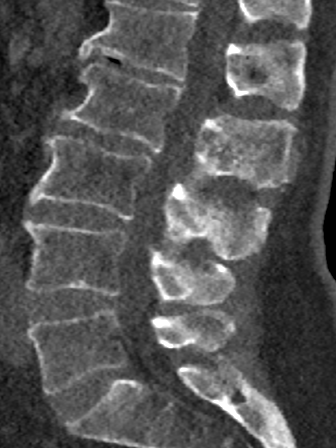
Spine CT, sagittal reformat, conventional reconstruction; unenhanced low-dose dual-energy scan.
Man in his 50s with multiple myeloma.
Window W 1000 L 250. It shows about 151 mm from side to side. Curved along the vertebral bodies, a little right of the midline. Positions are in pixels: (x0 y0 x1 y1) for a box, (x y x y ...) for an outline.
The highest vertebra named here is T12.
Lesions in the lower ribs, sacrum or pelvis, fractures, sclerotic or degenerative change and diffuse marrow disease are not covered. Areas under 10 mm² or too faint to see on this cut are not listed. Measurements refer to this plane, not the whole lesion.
Vertebrae in view: T12 to L5.
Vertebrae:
T12: (177 0 311 29); L1: (79 0 304 109); L2: (62 64 295 186); L3: (29 135 271 259); L4: (25 221 235 304); L5: (27 310 234 393)
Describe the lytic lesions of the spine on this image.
10 by 6 mm osteolytic lesion, at (270 144 282 162).
Total: one osteolytic lesion.